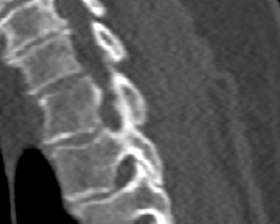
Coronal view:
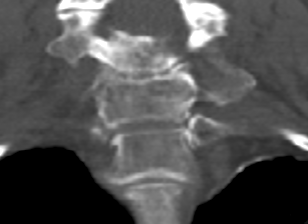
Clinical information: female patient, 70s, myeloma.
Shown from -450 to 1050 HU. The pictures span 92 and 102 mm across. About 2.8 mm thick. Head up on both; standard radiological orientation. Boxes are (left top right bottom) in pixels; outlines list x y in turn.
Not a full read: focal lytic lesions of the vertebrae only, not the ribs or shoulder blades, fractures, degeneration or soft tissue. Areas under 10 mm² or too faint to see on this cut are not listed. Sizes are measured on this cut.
Two enlarged CT reformats of a vertebra, sagittal then coronal, standard (polyenergetic) image; unenhanced low-dose dual-energy scan.
The pictures show the cervical and thoracic spine.
Centered on T1. Neighbors in view: C5, C6, C7, T2 and T3.
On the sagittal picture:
Focal osteolytic lesion, 6 x 4 mm, at (52 96 65 110). 5 x 4 mm focal osteolytic lesion, at (77 171 88 185).
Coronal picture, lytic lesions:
Focal osteolytic lesion, 5 x 3 mm, at (126 140 141 150).
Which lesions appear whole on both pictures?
The lesion at (52 96 65 110) (sagittal) is the one at (126 140 141 150) (coronal): 4 mm front to back, 5 mm side to side, 5 mm tall.